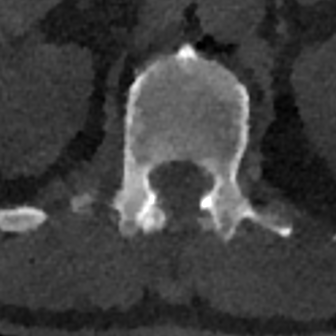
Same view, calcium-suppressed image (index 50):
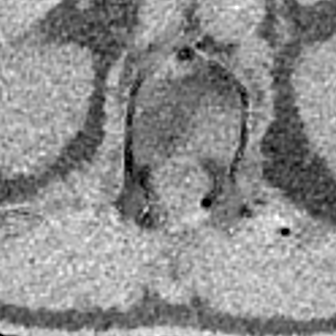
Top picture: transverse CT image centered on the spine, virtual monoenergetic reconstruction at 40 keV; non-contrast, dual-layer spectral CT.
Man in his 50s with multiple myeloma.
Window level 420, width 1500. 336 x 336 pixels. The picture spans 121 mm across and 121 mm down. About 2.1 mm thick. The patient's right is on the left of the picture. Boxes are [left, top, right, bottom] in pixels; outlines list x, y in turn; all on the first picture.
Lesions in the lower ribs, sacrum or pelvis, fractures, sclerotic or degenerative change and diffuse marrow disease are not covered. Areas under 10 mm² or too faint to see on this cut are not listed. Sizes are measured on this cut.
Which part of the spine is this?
Thoracic and lumbar spine.
The vertebra's cross-section is at [73, 47, 291, 238].
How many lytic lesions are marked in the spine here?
No lytic lesion is recorded on this cut.